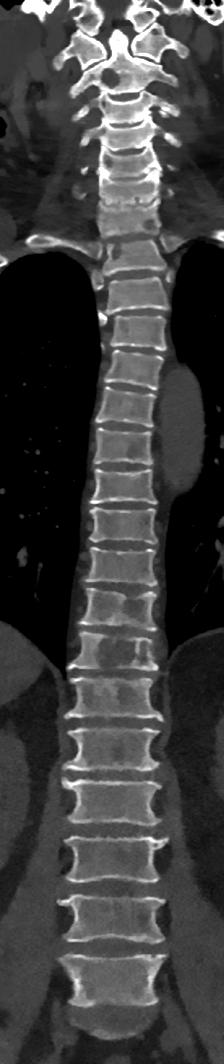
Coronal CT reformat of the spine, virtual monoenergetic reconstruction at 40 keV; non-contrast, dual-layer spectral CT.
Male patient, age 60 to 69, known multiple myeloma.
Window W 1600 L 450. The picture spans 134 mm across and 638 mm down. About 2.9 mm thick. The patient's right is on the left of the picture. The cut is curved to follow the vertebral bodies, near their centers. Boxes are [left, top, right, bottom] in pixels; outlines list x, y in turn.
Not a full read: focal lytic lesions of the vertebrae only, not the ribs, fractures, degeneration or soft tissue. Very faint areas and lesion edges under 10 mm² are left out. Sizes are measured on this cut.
Levels shown: C1 to L5.
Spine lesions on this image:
12 mm focal lytic lesion, at [101, 68, 119, 87]. 8 mm focal lytic lesion, at [104, 155, 113, 166]. 8 mm focal lytic lesion, at [143, 219, 155, 230]. 8 mm focal lytic lesion, at [112, 246, 121, 258]. 15 mm focal lytic lesion, at [127, 438, 145, 458]. 6 mm focal lytic lesion, at [142, 514, 149, 524]. Focal lytic lesion, 18 mm, outline [128, 599, 142, 599, 144, 601, 144, 604, 140, 611, 140, 613, 144, 615, 145, 621, 143, 623, 135, 617, 130, 617, 123, 611, 123, 603, 125, 600]. Focal lytic lesion, 31 mm, outline [109, 638, 113, 644, 117, 640, 134, 642, 134, 652, 140, 657, 141, 649, 144, 648, 147, 660, 140, 663, 135, 657, 130, 662, 124, 664, 120, 663, 109, 667, 99, 665, 99, 661, 96, 659, 99, 643, 103, 639]. 12 mm focal lytic lesion, at [118, 688, 136, 704]. Focal lytic lesion, 10 mm, at [111, 748, 123, 760].
In all, ten focal lytic lesions on this image. Largest: 31 mm.